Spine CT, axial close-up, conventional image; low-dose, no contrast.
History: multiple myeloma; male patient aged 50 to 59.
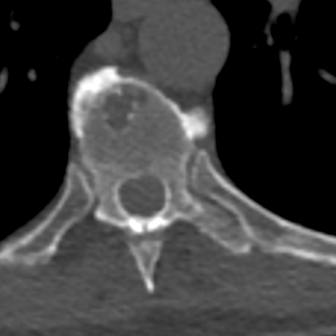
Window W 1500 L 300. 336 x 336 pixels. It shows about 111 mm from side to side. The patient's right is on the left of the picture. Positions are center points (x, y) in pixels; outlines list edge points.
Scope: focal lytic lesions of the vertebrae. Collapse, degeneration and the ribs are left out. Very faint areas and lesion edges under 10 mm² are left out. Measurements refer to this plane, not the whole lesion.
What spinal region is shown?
The slice lies in the thoracic spine.
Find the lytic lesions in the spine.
Lytic lesion, 16 x 11 mm, outline (140, 90) (146, 93) (146, 103) (134, 101) (126, 115) (126, 123) (116, 130) (107, 121) (109, 115) (103, 111) (107, 96) (121, 96) (125, 91) (136, 93).